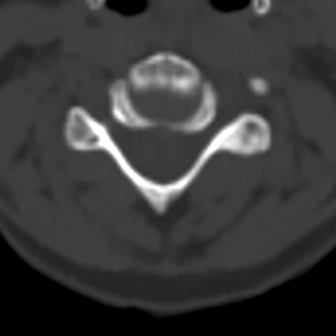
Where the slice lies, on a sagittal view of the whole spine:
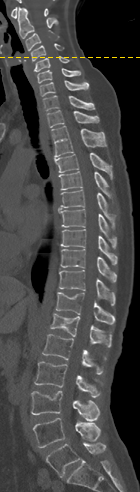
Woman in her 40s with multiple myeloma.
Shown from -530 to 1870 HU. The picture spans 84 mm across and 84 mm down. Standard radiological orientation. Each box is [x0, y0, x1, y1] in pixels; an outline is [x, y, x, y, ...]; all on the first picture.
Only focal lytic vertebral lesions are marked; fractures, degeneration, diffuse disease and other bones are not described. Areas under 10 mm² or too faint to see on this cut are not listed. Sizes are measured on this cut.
Top picture: spine CT, axial close-up, 40 keV virtual monoenergetic image; low-dose technique without contrast.
Levels in the slice: C4 and C5.
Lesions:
No lytic lesion was outlined on this cut.